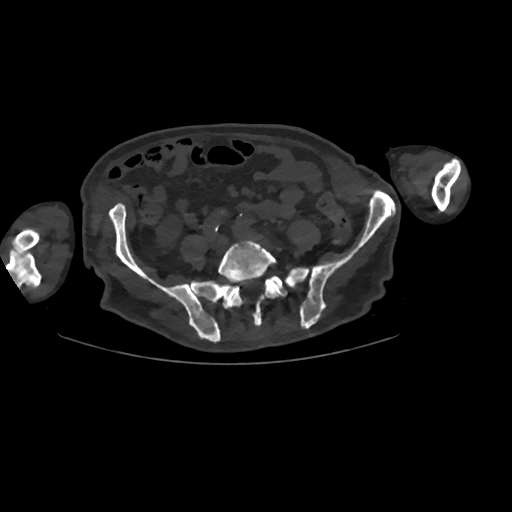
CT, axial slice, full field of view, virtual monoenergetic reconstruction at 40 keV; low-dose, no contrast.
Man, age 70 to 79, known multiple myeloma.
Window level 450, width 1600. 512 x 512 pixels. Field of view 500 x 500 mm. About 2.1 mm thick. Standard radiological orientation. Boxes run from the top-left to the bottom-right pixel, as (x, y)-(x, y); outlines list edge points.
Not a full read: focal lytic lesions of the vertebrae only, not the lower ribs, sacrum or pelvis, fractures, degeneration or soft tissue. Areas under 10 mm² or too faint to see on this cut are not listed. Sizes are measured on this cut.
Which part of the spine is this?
The slice lies in the lumbar spine.
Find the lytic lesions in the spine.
No lytic lesion was outlined on this cut.